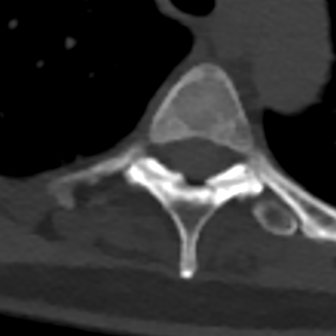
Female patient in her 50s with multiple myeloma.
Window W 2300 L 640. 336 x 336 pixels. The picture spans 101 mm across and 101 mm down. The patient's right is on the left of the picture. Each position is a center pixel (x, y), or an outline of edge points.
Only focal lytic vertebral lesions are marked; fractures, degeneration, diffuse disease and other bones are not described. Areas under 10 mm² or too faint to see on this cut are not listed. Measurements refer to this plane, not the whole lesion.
Spine CT, axial close-up, virtual monoenergetic reconstruction at 40 keV; non-contrast, dual-layer spectral CT.
Region: thoracic spine.
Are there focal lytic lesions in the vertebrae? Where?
- 8 by 6 mm osteolytic lesion, at center (190, 214).